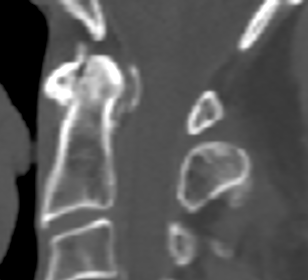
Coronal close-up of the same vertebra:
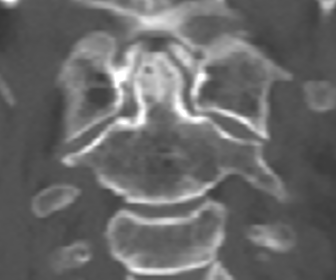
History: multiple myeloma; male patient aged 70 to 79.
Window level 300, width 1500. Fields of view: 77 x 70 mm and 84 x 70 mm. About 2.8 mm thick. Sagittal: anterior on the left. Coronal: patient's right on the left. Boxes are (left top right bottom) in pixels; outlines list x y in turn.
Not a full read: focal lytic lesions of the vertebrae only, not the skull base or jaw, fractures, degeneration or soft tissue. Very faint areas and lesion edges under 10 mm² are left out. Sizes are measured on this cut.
Two enlarged CT reformats of a vertebra, sagittal then coronal, standard (polyenergetic) image; unenhanced low-dose dual-energy scan.
The pictures show the cervical spine.
Centered on C2. Also in view: C1 and C3.
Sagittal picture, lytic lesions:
1.6 x 0.8 cm focal osteolytic lesion, outline (79 134 95 141 101 152 97 165 101 191 95 196 90 192 90 179 81 170 68 168 68 148); mean about 30 HU.
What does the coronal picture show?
0.5 x 0.4 cm focal osteolytic lesion, at (89 88 107 105).
1.6 x 0.9 cm focal osteolytic lesion, outline (159 131 172 131 178 135 178 143 160 155 174 161 181 172 175 176 171 186 162 184 155 192 149 192 145 187 145 161 152 151 146 147 149 138); mean about 40 HU.
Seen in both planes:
The lesion at (68 134 101 196) (sagittal) is the one at (145 131 181 192) (coronal): 8 mm front to back, 9 mm side to side, 16 mm tall.